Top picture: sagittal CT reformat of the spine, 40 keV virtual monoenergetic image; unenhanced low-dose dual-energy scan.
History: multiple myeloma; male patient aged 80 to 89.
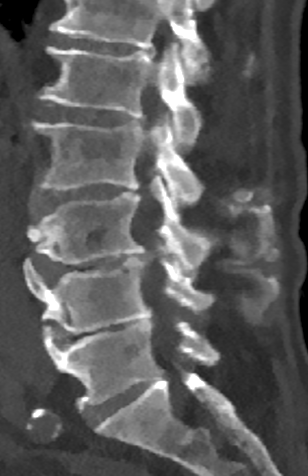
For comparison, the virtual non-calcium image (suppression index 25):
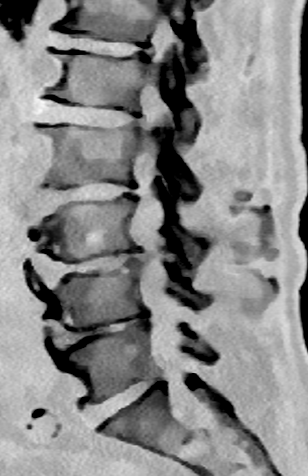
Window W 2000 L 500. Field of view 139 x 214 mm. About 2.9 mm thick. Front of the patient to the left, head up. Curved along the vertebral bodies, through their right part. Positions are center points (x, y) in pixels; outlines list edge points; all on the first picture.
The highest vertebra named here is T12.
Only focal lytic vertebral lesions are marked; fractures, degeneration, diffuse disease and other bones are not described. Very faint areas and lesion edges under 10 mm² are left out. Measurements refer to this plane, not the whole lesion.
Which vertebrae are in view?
Vertebrae in view: T12 to L5.
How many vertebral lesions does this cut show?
One lytic lesion.
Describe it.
Lytic lesion, 10 x 5 mm, at center (96, 235).